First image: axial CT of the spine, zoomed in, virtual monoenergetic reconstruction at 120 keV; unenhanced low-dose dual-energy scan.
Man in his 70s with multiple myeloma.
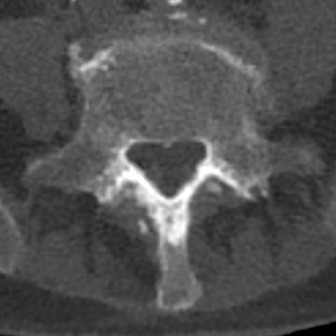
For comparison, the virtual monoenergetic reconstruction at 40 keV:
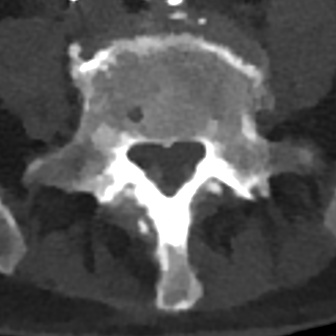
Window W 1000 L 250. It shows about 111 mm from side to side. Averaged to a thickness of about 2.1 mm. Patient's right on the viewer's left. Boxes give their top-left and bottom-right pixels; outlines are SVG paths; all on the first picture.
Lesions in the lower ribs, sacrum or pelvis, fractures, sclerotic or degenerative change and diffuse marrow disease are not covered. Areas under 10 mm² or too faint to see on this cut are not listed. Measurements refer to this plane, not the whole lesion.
The slice lies in the lumbar spine.
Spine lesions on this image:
[{"label": "focal lytic lesion", "size": "5 mm", "location": "x1=127 y1=106 x2=141 y2=121"}]